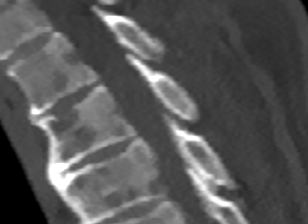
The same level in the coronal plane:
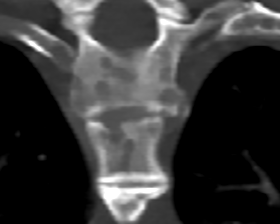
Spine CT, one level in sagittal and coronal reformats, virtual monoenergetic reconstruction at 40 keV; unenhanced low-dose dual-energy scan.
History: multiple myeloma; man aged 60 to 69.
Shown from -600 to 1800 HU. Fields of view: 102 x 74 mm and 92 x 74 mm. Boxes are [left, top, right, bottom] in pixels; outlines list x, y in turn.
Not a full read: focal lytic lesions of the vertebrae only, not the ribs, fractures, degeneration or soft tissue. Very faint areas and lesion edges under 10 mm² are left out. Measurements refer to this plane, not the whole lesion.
The pictures show the thoracic spine.
Centered on T3. Neighbors in view: T1, T2, T4 and T5.
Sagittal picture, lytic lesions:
| Finding | Size | Location |
|---|---|---|
| osteolytic lesion | partly shown | [0, 0, 15, 13] |
| osteolytic lesion | 6 x 5 mm | [52, 71, 67, 89] |
| osteolytic lesion | 6 x 4 mm | [61, 52, 80, 64] |
| osteolytic lesion | 10 x 7 mm | [52, 112, 77, 133] |
| osteolytic lesion | 8 x 6 mm | [74, 128, 94, 149] |
| osteolytic lesion | 6 x 5 mm | [106, 193, 122, 208] |
| osteolytic lesion | 5 x 4 mm | [149, 182, 162, 193] |
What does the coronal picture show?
| Finding | Size | Location |
|---|---|---|
| osteolytic lesion | 6 x 4 mm | [97, 81, 112, 94] |
| osteolytic lesion | 13 x 4 mm | outline [104, 57, 111, 60, 112, 68, 125, 68, 134, 74, 134, 79, 122, 81, 111, 74, 111, 67, 100, 65, 100, 60] |
| osteolytic lesion | 6 x 4 mm | [159, 90, 176, 101] |
| osteolytic lesion | 5 x 3 mm | [160, 66, 170, 78] |
| osteolytic lesion | 6 x 5 mm | [108, 126, 123, 141] |
| osteolytic lesion | 11 x 5 mm | outline [127, 140, 130, 140, 133, 146, 129, 154, 129, 169, 118, 171, 115, 167, 121, 160, 124, 143] |
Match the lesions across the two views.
Sagittal [52, 71, 67, 89] matches coronal [97, 81, 112, 94]; AP 5 mm, transverse 5 mm, craniocaudal 6 mm.
The lesion at [61, 52, 80, 64] (sagittal) is the one at [100, 57, 135, 81] (coronal): 6 mm front to back, 12 mm side to side, 8 mm tall.
Sagittal [52, 112, 77, 133] matches coronal [108, 126, 123, 141]; AP 8 mm, transverse 5 mm, craniocaudal 7 mm.
Sagittal [74, 128, 94, 149] matches coronal [115, 140, 133, 171]; AP 7 mm, transverse 6 mm, craniocaudal 10 mm.